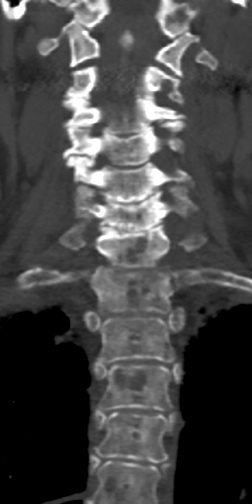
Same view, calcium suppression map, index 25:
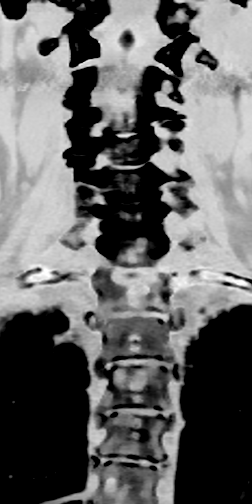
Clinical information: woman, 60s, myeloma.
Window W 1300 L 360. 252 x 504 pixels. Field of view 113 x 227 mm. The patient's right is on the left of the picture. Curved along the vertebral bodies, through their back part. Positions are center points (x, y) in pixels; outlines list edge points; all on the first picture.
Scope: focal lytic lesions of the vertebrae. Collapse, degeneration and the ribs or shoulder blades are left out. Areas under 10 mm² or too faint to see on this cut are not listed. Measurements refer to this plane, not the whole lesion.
First image: spine CT, coronal reformat, conventional reconstruction; non-contrast, dual-layer spectral CT.
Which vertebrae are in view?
Levels shown: C1 to T5.
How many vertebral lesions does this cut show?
Two focal osteolytic lesions.
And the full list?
- 1.4 x 0.8 cm focal osteolytic lesion, outline (117, 371) (129, 379) (141, 372) (144, 375) (144, 384) (139, 389) (133, 389) (126, 385) (129, 385) (129, 382) (116, 381) (115, 374); attenuation near 60 HU.
- 0.9 x 0.6 cm focal osteolytic lesion, at center (112, 486).